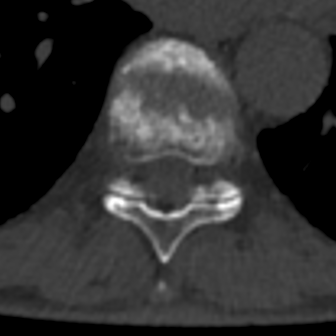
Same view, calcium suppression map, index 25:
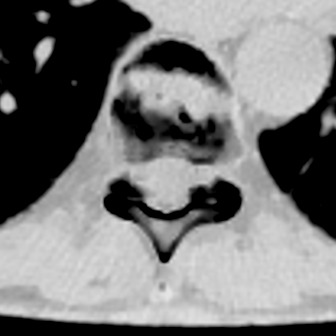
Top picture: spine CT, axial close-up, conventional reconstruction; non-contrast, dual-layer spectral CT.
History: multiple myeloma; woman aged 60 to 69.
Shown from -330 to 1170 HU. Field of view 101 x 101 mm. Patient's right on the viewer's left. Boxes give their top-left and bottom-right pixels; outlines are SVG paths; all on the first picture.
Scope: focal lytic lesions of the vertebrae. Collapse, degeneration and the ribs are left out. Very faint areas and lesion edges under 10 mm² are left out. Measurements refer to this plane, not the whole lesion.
Region: thoracic spine.
Spine lesions on this image:
Focal osteolytic lesion, 5 by 4 mm, at x1=114 y1=139 x2=126 y2=154.